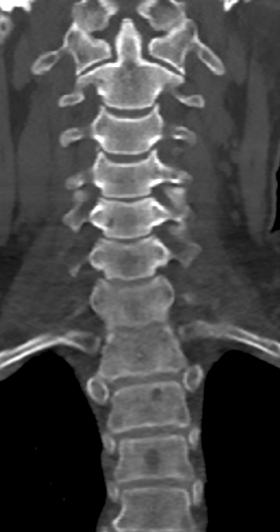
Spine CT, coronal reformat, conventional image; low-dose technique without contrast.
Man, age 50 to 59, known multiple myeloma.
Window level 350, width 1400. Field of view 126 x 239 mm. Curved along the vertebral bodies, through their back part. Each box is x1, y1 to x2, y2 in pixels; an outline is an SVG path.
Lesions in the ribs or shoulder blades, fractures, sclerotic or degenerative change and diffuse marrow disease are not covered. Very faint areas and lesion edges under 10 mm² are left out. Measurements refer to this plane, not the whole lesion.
The image shows C1 to T4.
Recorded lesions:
0.6 x 0.5 cm osteolytic lesion, at x1=150 y1=389 x2=160 y2=401. Osteolytic lesion, 0.9 x 0.7 cm, at x1=145 y1=450 x2=160 y2=468.
Summary: two osteolytic lesions. The largest measures 0.9 x 0.7 cm.